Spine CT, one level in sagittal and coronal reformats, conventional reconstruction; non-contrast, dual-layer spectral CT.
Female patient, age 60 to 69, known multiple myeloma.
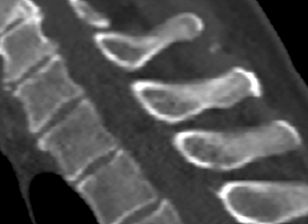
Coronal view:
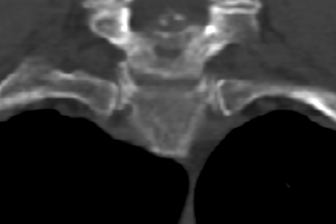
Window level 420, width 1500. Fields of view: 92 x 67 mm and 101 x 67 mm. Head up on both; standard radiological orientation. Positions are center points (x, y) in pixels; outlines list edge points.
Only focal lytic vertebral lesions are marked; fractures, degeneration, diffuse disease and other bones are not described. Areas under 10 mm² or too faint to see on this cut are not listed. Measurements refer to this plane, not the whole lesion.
The pictures show the cervical and thoracic spine.
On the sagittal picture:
No focal lytic lesion is marked on this image.
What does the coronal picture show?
No lytic lesion is recorded on this cut.